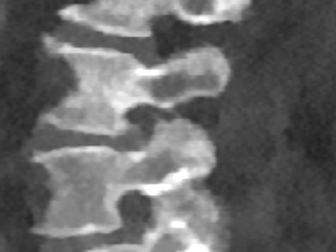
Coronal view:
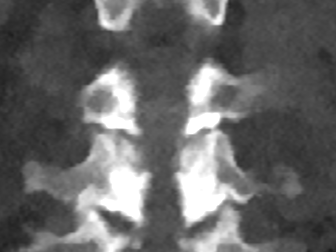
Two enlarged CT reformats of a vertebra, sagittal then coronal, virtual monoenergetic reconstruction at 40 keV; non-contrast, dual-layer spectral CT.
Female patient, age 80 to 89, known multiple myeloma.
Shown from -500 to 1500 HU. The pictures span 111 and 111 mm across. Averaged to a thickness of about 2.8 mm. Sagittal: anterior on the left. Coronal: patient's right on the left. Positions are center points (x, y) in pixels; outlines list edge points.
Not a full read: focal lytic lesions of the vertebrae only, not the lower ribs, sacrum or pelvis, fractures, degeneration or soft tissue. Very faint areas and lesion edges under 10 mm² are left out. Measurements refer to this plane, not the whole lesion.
The pictures show the lumbar spine.
The pictures are centered on L3. Also in view: L2, L4 and L5.
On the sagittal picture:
Lytic lesion, 12 x 7 mm, at center (169, 85).
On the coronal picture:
Lytic lesion, 9 x 6 mm, at center (224, 95). Lytic lesion, partly shown, at center (57, 247).
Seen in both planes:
The lesion at center (169, 85) (sagittal) is the one at center (224, 95) (coronal): 12 mm front to back, 8 mm side to side, 7 mm tall.